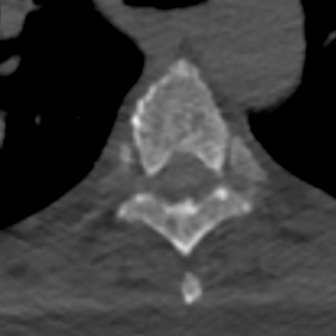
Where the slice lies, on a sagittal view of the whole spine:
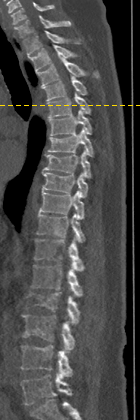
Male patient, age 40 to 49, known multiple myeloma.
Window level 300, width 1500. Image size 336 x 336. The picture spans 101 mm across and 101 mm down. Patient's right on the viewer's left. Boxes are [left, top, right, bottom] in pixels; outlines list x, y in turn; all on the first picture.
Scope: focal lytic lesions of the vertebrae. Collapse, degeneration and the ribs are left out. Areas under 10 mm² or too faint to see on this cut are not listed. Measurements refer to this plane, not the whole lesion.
Top picture: axial CT slice, enlarged on the vertebra, conventional reconstruction; non-contrast, dual-layer spectral CT.
The slice cuts parts of T4 and T5.
Vertebra: [117, 62, 256, 255].
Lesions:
Focal lytic lesion, 10 x 5 mm, at [192, 113, 214, 141].
Summary: one focal lytic lesion.